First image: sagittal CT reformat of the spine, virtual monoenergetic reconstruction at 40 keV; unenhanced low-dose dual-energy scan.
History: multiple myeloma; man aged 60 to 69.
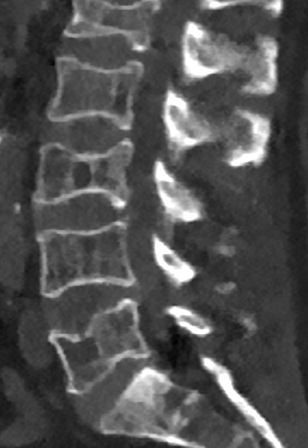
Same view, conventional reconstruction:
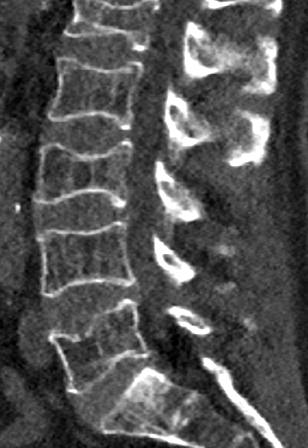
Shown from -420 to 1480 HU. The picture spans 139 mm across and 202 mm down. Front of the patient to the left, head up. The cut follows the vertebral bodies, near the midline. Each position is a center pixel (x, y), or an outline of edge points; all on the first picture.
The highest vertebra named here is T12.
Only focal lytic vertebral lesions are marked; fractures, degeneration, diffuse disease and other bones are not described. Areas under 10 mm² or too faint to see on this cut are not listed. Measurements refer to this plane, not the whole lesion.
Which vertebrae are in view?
Levels shown: T12 to L5.
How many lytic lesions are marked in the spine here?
Four focal osteolytic lesions.
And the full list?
Focal osteolytic lesion, 2.1 x 0.9 cm, seen as 2 separate areas, of which the first was measured, center (71, 91) and center (119, 98).
Focal osteolytic lesion, 2.3 x 1.2 cm, seen as 3 separate areas, of which the first was measured, center (55, 173), center (81, 174) and center (104, 174).
Focal osteolytic lesion, 2.0 x 0.9 cm, seen as 5 separate areas, of which the first was measured, center (109, 252), outline (83, 237) (89, 237) (95, 240) (95, 248) (91, 254) (92, 258) (89, 265) (90, 272) (86, 274) (83, 272) (83, 267) (81, 265) (75, 265) (73, 261) (81, 256) (83, 247) (79, 241), center (66, 272), center (55, 246) and center (50, 275).
Focal osteolytic lesion, 2.4 x 1.6 cm, seen as 2 separate areas, of which the first was measured, center (77, 359) and center (120, 322).